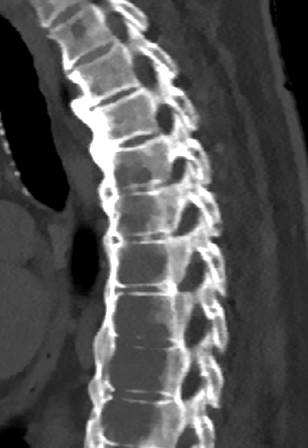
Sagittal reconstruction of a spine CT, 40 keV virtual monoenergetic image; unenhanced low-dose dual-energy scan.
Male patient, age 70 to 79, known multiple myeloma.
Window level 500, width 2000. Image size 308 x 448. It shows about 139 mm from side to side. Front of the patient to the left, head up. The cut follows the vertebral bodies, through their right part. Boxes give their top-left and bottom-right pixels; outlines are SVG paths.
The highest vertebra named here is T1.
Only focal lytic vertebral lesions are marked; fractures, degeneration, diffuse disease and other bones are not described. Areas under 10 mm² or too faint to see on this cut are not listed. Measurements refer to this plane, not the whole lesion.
Levels shown: T1 to T10.
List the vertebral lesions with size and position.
| Label | Size on this cut | Position |
|---|---|---|
| focal lytic lesion | 0.8 x 0.6 cm | x1=71 y1=20 x2=85 y2=37 |
| focal lytic lesion | 1.7 x 1.0 cm | outline M121 164H124L130 169L146 168L150 172V178L145 182H134L129 178L126 185L120 186L114 173Z |
| focal lytic lesion | 1.3 x 1.0 cm | outline M138 209L146 211L143 215L148 219L145 223L146 229L143 231L130 232L119 222V219L124 213L138 214Z |
| focal lytic lesion | 2.4 x 1.8 cm | outline M141 244L155 246L153 251L165 256L166 261L161 273L145 284L121 283L119 281V265L123 253L133 245Z |
| focal lytic lesion | 2.8 x 2.0 cm | outline M125 295L150 296L152 304L150 312L153 320L165 325L168 335L159 340L141 339L139 336L131 340H117L119 334L114 314L117 300Z |
| focal lytic lesion | 2.8 x 2.0 cm | outline M118 346L138 349L153 347L164 351L166 357L163 369L157 377L161 388L118 389L113 386L107 365Z |
| focal lytic lesion | 2.6 x 2.0 cm | outline M111 400L152 406L150 429L146 438L135 443H123L104 435L106 427L101 423V412Z |